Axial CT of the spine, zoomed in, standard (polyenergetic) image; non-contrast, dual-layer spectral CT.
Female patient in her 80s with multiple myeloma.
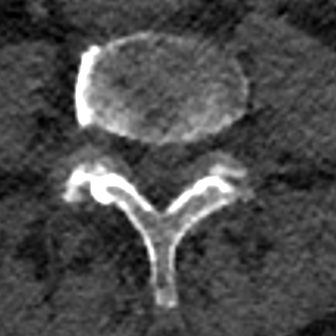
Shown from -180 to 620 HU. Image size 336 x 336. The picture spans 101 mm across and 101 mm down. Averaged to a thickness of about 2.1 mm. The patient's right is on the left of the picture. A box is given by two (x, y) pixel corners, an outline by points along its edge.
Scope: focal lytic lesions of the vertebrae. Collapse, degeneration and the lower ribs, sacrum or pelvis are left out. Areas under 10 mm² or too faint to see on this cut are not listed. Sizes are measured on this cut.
Lumbar spine.
The vertebra's cross-section is at (63, 31)-(246, 307).
Lesions:
No lytic lesion is recorded on this cut.